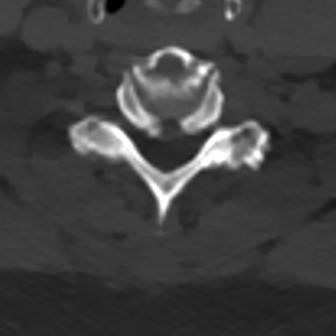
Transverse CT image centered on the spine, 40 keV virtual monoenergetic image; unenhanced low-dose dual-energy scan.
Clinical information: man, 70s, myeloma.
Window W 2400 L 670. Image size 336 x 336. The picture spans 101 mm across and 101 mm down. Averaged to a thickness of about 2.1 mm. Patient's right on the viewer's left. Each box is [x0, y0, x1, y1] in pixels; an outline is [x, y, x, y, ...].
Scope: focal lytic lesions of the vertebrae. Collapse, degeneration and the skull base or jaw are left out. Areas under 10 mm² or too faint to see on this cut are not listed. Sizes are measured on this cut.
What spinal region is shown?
Cervical spine.
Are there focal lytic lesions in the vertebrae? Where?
11 by 6 mm lytic lesion, at [148, 57, 184, 78].